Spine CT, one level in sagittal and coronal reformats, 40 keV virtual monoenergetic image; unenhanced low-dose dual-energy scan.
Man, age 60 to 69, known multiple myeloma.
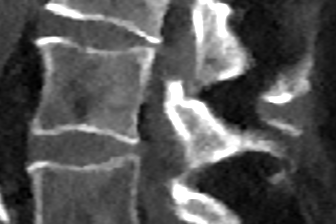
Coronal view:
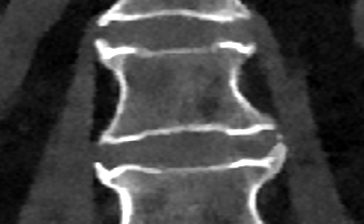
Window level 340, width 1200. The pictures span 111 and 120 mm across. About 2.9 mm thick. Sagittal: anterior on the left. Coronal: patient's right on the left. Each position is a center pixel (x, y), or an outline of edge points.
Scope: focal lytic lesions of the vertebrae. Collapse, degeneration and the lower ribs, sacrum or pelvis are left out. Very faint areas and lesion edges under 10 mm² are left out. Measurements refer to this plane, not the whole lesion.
The pictures show the lumbar spine.
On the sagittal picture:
Lytic lesion, 6 mm, at center (80, 108).
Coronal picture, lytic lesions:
- Lytic lesion, 7 mm, at center (209, 108).
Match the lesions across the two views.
The lesion at center (80, 108) (sagittal) is the one at center (209, 108) (coronal): 4 mm front to back, 7 mm side to side, 5 mm tall.